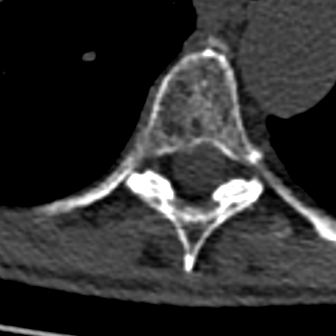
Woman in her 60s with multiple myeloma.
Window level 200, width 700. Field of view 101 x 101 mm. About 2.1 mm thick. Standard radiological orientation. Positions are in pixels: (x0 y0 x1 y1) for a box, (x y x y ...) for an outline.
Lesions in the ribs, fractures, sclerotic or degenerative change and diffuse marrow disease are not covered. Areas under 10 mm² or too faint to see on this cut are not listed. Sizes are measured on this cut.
Axial CT slice, enlarged on the vertebra, conventional reconstruction; non-contrast, dual-layer spectral CT.
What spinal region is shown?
The slice lies in the thoracic spine.
The slice cuts parts of T5 and T6.
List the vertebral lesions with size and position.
4 x 4 mm lytic lesion, at (162 94 174 108).
6 x 3 mm lytic lesion, at (163 122 180 132).